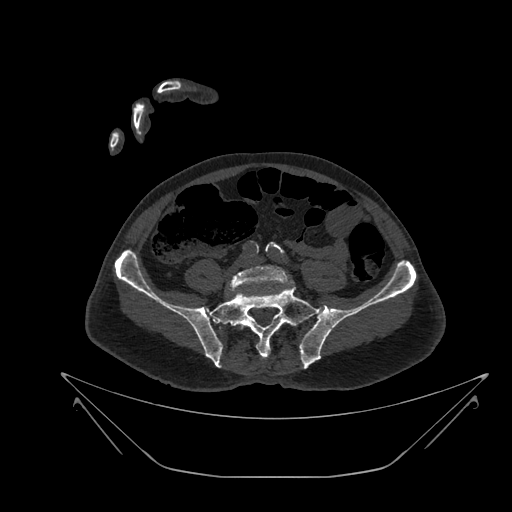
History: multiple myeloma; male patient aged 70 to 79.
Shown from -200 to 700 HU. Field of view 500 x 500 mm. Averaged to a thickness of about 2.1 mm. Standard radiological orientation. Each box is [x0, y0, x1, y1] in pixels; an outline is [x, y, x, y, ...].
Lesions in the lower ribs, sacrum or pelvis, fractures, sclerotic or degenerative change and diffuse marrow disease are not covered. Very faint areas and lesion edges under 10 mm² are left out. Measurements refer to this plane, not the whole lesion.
Axial CT slice of the trunk, conventional reconstruction; low-dose technique without contrast.
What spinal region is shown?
The slice lies in the lumbar spine.
This is L5.
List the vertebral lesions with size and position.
No lytic lesion is recorded on this cut.